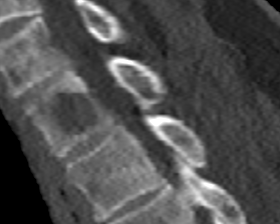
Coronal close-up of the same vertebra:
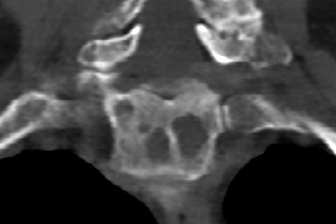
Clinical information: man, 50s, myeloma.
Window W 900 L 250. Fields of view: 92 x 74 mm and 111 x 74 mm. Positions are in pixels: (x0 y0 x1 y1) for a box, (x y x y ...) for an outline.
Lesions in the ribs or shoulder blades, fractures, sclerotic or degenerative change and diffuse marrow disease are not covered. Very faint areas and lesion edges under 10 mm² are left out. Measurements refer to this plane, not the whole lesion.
Two enlarged CT reformats of a vertebra, sagittal then coronal, monoenergetic 80 keV image; non-contrast, dual-layer spectral CT.
Cervical and thoracic spine.
Centered on T1. Also in view: C6, C7, T2 and T3.
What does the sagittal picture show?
16 by 13 mm lytic lesion, at (53 93 97 134).
4 by 3 mm lytic lesion, at (87 182 97 193).
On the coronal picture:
- 6 by 3 mm lytic lesion, at (116 102 132 112).
- 14 by 12 mm lytic lesion, in 2 parts (size of the first), (172 114 207 157) and (147 128 168 159).